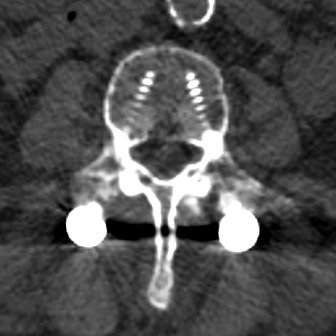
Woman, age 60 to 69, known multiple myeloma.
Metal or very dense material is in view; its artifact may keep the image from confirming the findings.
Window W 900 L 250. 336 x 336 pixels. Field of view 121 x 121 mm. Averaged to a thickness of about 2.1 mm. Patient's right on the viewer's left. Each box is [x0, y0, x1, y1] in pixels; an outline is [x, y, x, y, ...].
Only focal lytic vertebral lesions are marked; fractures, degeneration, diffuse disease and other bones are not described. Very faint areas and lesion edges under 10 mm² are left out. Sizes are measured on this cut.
Axial CT of the spine, zoomed in, conventional reconstruction; non-contrast, dual-layer spectral CT.
The slice lies in the lumbar spine.
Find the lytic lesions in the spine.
No lytic lesion is recorded on this cut.